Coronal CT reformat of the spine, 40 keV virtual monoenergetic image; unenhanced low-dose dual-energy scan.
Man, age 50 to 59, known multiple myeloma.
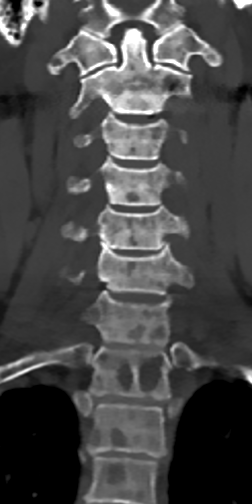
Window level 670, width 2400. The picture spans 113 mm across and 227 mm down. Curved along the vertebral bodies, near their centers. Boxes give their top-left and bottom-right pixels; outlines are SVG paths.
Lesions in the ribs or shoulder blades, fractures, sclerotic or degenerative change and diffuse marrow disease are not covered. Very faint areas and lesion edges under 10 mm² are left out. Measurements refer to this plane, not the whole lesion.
Levels shown: C1 to T3.
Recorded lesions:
Osteolytic lesion, 8 by 6 mm, at x1=162 y1=77 x2=178 y2=91. 4 by 3 mm osteolytic lesion, at x1=129 y1=193 x2=138 y2=200. Osteolytic lesion, 18 by 10 mm, seen as 2 separate areas, of which the first was measured, x1=139 y1=356 x2=161 y2=391 and x1=117 y1=364 x2=132 y2=387. 6 by 4 mm osteolytic lesion, at x1=90 y1=431 x2=99 y2=442. Osteolytic lesion, 9 by 6 mm, at x1=111 y1=429 x2=125 y2=445. Osteolytic lesion, 9 by 8 mm, at x1=106 y1=464 x2=123 y2=482.
Summary: six osteolytic lesions. The largest measures 18 by 10 mm.